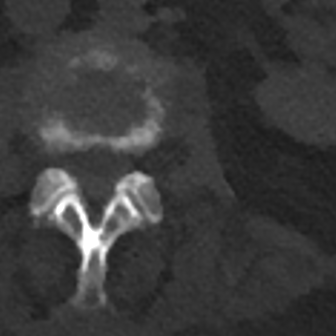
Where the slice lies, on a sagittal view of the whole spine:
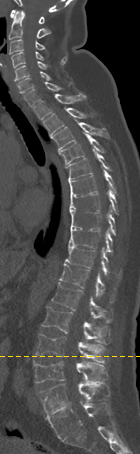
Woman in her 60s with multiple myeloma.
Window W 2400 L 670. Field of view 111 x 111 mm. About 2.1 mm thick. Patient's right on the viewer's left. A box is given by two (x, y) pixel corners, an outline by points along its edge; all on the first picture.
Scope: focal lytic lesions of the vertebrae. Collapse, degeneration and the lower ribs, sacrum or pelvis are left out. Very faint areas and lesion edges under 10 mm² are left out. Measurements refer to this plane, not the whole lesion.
First image: transverse CT image centered on the spine, monoenergetic 40 keV image; unenhanced low-dose dual-energy scan.
The slice cuts parts of L2 and L3.
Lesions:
No lytic lesion is recorded on this cut.